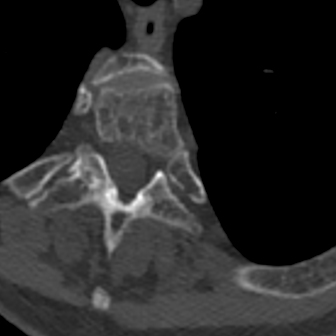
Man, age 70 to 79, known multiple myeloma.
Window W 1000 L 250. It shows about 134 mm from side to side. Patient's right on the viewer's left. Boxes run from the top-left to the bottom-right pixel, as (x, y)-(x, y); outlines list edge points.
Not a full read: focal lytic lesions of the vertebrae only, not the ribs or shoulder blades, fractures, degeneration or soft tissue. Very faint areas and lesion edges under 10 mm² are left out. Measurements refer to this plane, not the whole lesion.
Transverse CT image centered on the spine, 120 keV virtual monoenergetic image; unenhanced low-dose dual-energy scan.
Region: thoracic spine.
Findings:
| Label | Size on this cut | Position |
|---|---|---|
| lytic lesion | 4 x 3 mm | (118, 57)-(127, 65) |
| lytic lesion | 7 x 4 mm | (99, 108)-(110, 124) |
| lytic lesion | 7 x 4 mm | (118, 118)-(129, 133) |
| lytic lesion | 13 x 5 mm | seen as 2 separate areas, of which the first was measured, (152, 96)-(166, 127) and (162, 133)-(176, 146) |
| lytic lesion | 8 x 4 mm | (113, 213)-(124, 229) |